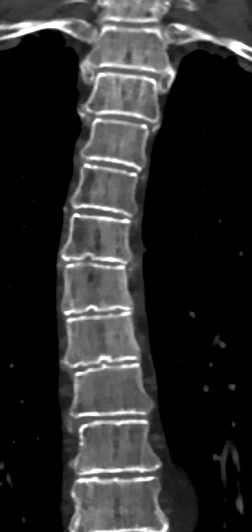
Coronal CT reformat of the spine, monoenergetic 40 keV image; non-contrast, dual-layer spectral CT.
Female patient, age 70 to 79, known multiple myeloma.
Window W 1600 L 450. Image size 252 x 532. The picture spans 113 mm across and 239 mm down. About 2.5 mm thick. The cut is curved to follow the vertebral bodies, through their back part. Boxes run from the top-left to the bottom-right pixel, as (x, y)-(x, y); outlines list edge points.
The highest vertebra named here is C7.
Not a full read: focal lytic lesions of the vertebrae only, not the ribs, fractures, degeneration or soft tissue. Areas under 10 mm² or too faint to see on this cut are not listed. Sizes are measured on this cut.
Vertebrae in view: C7 to T10.
Recorded lesions:
- Lytic lesion, 8 x 3 mm, at (134, 83)-(140, 98).
- Lytic lesion, 15 x 5 mm, at (79, 171)-(95, 202).
- Lytic lesion, 8 x 5 mm, seen as 2 separate areas, of which the first was measured, (73, 228)-(84, 245) and (95, 232)-(99, 248).
- Lytic lesion, 11 x 6 mm, at (88, 273)-(101, 296).
- Lytic lesion, 4 x 3 mm, at (77, 403)-(84, 412).